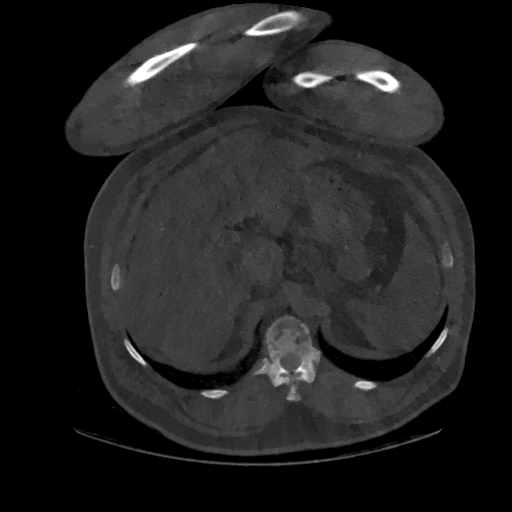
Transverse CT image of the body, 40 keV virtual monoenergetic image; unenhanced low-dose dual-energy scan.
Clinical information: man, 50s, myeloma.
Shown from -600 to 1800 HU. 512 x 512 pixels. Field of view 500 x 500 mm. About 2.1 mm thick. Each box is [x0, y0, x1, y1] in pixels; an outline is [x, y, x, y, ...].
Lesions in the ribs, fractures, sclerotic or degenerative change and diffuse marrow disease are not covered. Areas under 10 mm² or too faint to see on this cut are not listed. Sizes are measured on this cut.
The slice lies in the thoracic spine.
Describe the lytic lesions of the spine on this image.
19 x 8 mm osteolytic lesion, at [274, 322, 284, 340].
8 x 5 mm osteolytic lesion, at [295, 337, 300, 344].